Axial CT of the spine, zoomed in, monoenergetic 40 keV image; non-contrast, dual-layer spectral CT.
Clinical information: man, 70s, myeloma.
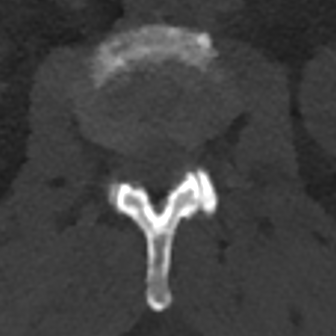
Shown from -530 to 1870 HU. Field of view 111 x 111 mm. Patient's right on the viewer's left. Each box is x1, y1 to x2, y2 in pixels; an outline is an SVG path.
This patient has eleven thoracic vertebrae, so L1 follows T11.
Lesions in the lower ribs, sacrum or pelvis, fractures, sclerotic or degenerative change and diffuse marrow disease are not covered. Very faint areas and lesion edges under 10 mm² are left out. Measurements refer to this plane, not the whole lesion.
The slice lies in the lumbar spine.
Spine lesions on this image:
No focal lytic lesion is marked on this image.